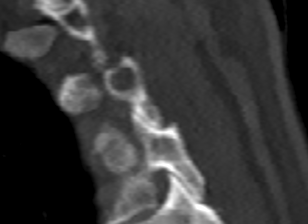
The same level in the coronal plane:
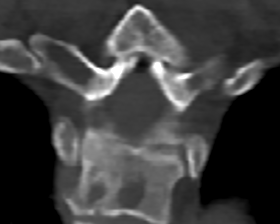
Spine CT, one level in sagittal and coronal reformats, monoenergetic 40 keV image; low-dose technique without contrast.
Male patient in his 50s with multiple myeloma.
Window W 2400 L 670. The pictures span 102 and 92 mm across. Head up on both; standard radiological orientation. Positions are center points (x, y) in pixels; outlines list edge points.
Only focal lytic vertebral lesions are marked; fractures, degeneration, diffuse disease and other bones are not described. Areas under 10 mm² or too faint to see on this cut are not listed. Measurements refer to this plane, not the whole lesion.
Thoracic spine.
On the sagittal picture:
Osteolytic lesion, 6 x 5 mm, at center (74, 17). 8 x 6 mm osteolytic lesion, outline (123, 68) (129, 68) (133, 78) (127, 88) (117, 90) (114, 87) (117, 74). Osteolytic lesion, 5 x 4 mm, at center (144, 196).
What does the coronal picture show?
18 x 6 mm osteolytic lesion, outline (51, 43) (63, 47) (71, 56) (89, 68) (90, 76) (81, 83) (69, 76) (49, 57) (46, 45). Osteolytic lesion, 5 x 4 mm, at center (195, 82). Osteolytic lesion, 13 x 8 mm, seen as 2 separate areas, of which the first was measured, outline (139, 173) (146, 181) (145, 198) (135, 208) (120, 207) (116, 200) (119, 196) (119, 189) (126, 187) (131, 179) (136, 182) and outline (99, 182) (104, 184) (103, 196) (96, 199) (95, 206) (84, 207) (82, 205) (88, 198) (91, 185).
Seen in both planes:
The lesion at center (123, 79) (sagittal) is the one at center (68, 63) (coronal): 6 mm front to back, 15 mm side to side, 13 mm tall.